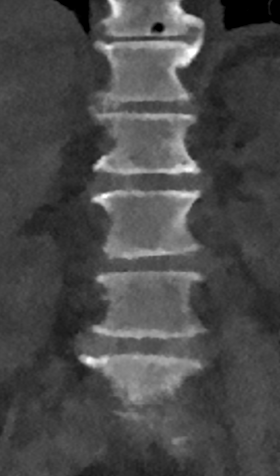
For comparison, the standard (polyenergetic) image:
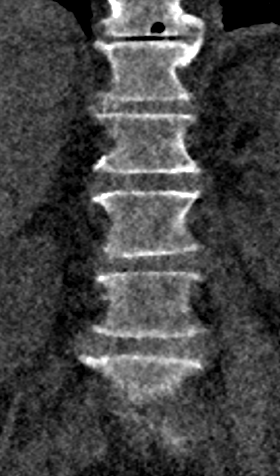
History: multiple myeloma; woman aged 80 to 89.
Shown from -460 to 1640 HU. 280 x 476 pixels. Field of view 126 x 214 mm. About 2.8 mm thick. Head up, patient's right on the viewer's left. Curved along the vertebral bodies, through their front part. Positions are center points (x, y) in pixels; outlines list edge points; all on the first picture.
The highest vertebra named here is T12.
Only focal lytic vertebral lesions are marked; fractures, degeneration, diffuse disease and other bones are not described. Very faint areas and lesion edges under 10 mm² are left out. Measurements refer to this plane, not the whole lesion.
First image: spine CT, coronal reformat, 40 keV virtual monoenergetic image; low-dose technique without contrast.
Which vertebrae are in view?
The image shows T12 to L5.
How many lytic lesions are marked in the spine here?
No lytic lesion was outlined on this cut.